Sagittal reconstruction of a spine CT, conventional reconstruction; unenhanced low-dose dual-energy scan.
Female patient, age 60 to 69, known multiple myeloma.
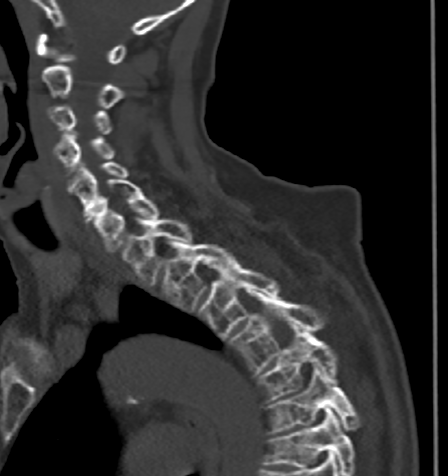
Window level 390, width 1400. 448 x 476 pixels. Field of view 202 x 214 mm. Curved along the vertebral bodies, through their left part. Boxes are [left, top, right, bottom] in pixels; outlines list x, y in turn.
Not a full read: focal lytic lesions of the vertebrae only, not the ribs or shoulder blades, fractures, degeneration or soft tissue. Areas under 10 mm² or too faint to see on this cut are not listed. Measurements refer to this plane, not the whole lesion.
Vertebrae in view: C1 to T8.
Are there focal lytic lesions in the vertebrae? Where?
5 x 3 mm osteolytic lesion, at [183, 277, 194, 283]. 6 x 3 mm osteolytic lesion, at [183, 293, 190, 304]. 13 x 6 mm osteolytic lesion, at [211, 305, 228, 331]. 10 x 5 mm osteolytic lesion, at [252, 344, 265, 364]. Osteolytic lesion, 7 x 4 mm, at [268, 373, 282, 382]. 6 x 3 mm osteolytic lesion, at [290, 408, 301, 416].
Total: six osteolytic lesions. Largest: 13 x 6 mm.